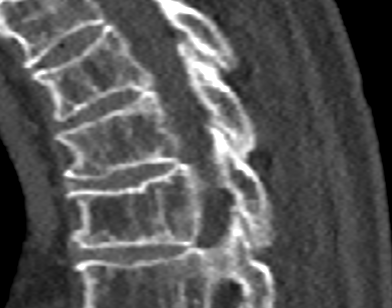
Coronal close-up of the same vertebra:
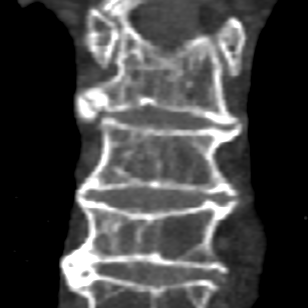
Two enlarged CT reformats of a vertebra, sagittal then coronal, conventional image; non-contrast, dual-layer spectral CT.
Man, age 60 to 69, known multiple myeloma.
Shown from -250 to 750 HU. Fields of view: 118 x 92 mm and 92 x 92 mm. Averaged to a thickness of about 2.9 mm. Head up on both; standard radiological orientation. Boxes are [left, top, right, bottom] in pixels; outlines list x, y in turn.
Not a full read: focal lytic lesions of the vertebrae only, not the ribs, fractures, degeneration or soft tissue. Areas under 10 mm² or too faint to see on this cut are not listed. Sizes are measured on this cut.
Thoracic spine.
The pictures are centered on T6. Neighbors in view: T4, T5, T7 and T8.
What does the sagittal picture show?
Partly shown osteolytic lesion, at [5, 0, 50, 35]; about 60 HU inside. Osteolytic lesion, 12 x 9 mm, in 2 parts (size of the first), [83, 50, 115, 89] and [61, 75, 90, 102]; about 40 HU inside. Osteolytic lesion, 11 x 8 mm, in 2 parts (size of the first), [109, 125, 134, 161] and [132, 116, 154, 142]; about 30 HU inside. Osteolytic lesion, 22 x 12 mm, in 2 parts (size of the first), [90, 194, 154, 236] and [165, 178, 187, 212]; about 0 HU inside. Osteolytic lesion, partly shown, in 2 parts, [96, 266, 177, 307] and [184, 278, 203, 307]; about 10 HU inside.
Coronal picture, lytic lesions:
Osteolytic lesion, 14 x 8 mm, at [184, 60, 211, 106]; about 50 HU inside. Osteolytic lesion, 14 x 9 mm, at [176, 146, 208, 183]; about 30 HU inside. Osteolytic lesion, 19 x 12 mm, in 2 parts (size of the first), [159, 213, 209, 258] and [118, 223, 136, 253]; about 10 HU inside. Partly shown osteolytic lesion, in 2 parts, [93, 282, 149, 307] and [158, 290, 192, 307]; about 0 HU inside.